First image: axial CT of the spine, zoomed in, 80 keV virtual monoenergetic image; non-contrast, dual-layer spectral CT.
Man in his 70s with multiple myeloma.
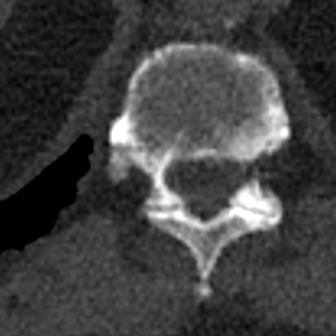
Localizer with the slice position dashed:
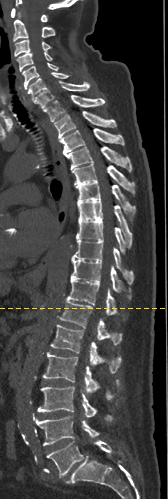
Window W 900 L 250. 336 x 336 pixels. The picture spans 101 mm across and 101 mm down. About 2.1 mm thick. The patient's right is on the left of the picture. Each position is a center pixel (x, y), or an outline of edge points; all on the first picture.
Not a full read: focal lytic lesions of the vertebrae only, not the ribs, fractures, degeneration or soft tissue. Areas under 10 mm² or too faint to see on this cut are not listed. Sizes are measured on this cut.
The slice cuts parts of T11 and T12.
Findings:
| Label | Size on this cut | Position |
|---|---|---|
| osteolytic lesion | 14 by 7 mm | outline (147, 97) (152, 97) (157, 107) (162, 107) (166, 113) (176, 117) (180, 122) (179, 128) (170, 132) (153, 123) (149, 124) (145, 115) (139, 111) (139, 104) |